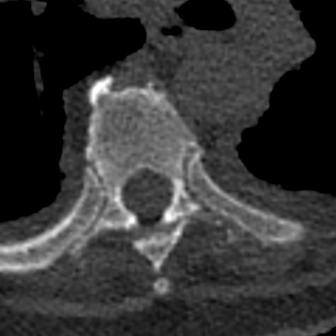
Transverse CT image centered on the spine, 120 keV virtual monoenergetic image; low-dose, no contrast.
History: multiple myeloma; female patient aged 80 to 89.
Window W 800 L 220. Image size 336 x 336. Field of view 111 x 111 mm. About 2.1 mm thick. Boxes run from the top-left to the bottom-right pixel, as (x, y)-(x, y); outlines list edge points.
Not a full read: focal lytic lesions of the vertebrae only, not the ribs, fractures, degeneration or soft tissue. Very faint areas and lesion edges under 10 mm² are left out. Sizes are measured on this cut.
The slice lies in the thoracic spine.
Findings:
No lytic lesion is recorded on this cut.